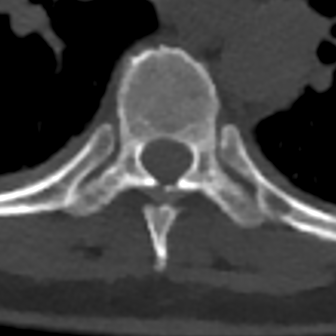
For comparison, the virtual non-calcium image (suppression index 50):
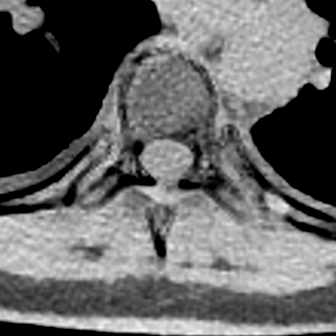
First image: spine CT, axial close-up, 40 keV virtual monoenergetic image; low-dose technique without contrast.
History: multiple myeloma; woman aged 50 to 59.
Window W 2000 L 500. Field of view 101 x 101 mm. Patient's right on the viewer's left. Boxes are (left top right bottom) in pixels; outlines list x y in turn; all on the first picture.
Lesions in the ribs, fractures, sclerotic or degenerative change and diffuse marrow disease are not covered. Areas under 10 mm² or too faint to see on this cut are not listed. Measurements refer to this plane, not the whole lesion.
Region: thoracic spine.
Vertebra: (71 48 262 224).
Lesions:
No lytic lesion is recorded on this cut.